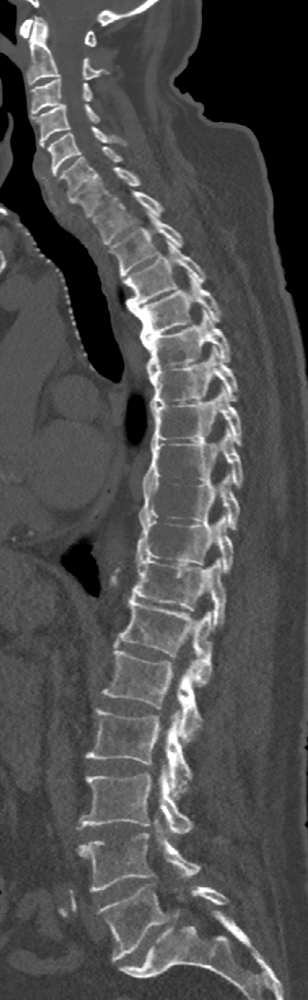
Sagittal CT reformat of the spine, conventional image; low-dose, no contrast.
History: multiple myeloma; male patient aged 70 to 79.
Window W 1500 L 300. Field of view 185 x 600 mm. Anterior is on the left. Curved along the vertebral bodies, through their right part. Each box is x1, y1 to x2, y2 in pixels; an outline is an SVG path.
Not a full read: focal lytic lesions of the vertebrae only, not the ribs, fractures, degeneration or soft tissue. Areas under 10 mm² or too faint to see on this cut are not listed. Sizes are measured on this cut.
The image shows C1 to L5.
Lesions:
6 x 3 mm focal lytic lesion, in 2 parts (size of the first), x1=35 y1=52 x2=40 y2=60 and x1=46 y1=63 x2=50 y2=70. 5 x 4 mm focal lytic lesion, at x1=99 y1=195 x2=106 y2=201. Focal lytic lesion, 8 x 6 mm, at x1=126 y1=239 x2=136 y2=252. 17 x 10 mm focal lytic lesion, at x1=158 y1=347 x2=185 y2=364; about 80 HU inside. 13 x 10 mm focal lytic lesion, at x1=162 y1=381 x2=183 y2=398; about 70 HU inside. 24 x 18 mm focal lytic lesion, outline M172 408L189 409L187 412L196 417L193 429L182 437L162 436V423L165 413Z; about 60 HU inside. Focal lytic lesion, 28 x 20 mm, outline M164 446L185 447L187 464L196 468L198 476L192 479H183L176 476L173 479H160L161 474L158 459L160 457V450Z; about 50 HU inside. 28 x 20 mm focal lytic lesion, outline M161 484L186 485L195 488V500L190 507L193 515L189 517L159 515L155 511L153 497Z; about 40 HU inside. 26 x 19 mm focal lytic lesion, outline M154 525L186 528L187 534L183 551L173 556H162L156 552H152L150 550L152 544L149 542V532Z; about 50 HU inside. Focal lytic lesion, 22 x 11 mm, at x1=149 y1=565 x2=181 y2=584; about 50 HU inside. Focal lytic lesion, 11 x 6 mm, at x1=131 y1=627 x2=142 y2=642; about 70 HU inside. Focal lytic lesion, 12 x 8 mm, at x1=155 y1=614 x2=172 y2=632; about 60 HU inside. 16 x 10 mm focal lytic lesion, at x1=115 y1=722 x2=138 y2=742; about 30 HU inside. 13 x 5 mm focal lytic lesion, at x1=100 y1=845 x2=120 y2=852; about 30 HU inside. Focal lytic lesion, 22 x 15 mm, at x1=120 y1=902 x2=151 y2=934; about 60 HU inside.
In all, 15 focal lytic lesions on this image.